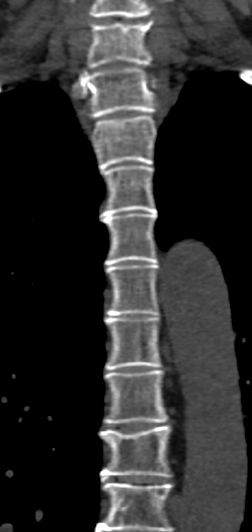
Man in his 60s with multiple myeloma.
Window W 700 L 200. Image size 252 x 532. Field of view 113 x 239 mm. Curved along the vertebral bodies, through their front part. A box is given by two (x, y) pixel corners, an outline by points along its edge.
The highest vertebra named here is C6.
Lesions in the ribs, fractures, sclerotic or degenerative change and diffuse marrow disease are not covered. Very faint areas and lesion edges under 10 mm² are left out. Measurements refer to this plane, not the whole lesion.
Coronal reconstruction of a spine CT, conventional reconstruction; low-dose technique without contrast.
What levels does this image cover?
The image shows C6 to T9.
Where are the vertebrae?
C6: (90, 0)-(149, 17)
C7: (87, 22)-(151, 66)
T1: (85, 68)-(156, 116)
T2: (92, 116)-(156, 167)
T3: (103, 166)-(156, 215)
T4: (103, 214)-(156, 263)
T5: (107, 265)-(158, 314)
T6: (105, 318)-(160, 369)
T7: (105, 371)-(167, 423)
T8: (101, 426)-(170, 476)
T9: (96, 482)-(171, 531)
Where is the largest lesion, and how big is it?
1.6 x 0.6 cm focal osteolytic lesion, at (96, 74)-(130, 86).
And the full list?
1.6 x 0.6 cm focal osteolytic lesion, at (96, 74)-(130, 86).
1.1 x 0.3 cm focal osteolytic lesion, at (140, 336)-(147, 359).
1.3 x 0.7 cm focal osteolytic lesion, outline (123, 440) (131, 440) (134, 447) (130, 456) (132, 463) (126, 467) (122, 467) (120, 464) (120, 444).
0.9 x 0.4 cm focal osteolytic lesion, at (137, 501)-(147, 519).